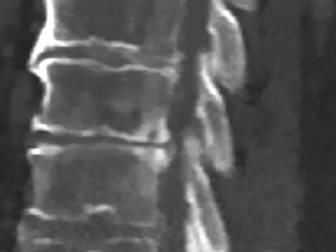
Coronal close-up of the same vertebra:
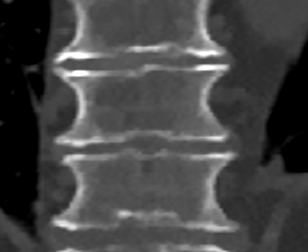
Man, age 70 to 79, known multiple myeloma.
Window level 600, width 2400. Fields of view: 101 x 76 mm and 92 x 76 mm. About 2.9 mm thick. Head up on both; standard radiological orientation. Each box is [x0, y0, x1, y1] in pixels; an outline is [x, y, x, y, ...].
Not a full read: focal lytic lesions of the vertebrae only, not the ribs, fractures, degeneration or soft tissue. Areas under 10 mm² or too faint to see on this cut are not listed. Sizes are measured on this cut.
Spine CT, one level in sagittal and coronal reformats, monoenergetic 40 keV image; low-dose, no contrast.
Thoracic spine.
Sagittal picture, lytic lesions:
Osteolytic lesion, 19 x 13 mm, outline [69, 69, 78, 69, 92, 76, 109, 74, 117, 78, 117, 88, 101, 102, 110, 107, 113, 113, 111, 117, 99, 117, 99, 103, 88, 90, 74, 92, 63, 86, 63, 76].
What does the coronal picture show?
- Osteolytic lesion, 15 x 13 mm, outline [129, 80, 139, 83, 140, 99, 124, 108, 136, 113, 133, 123, 127, 125, 123, 109, 116, 109, 108, 104, 96, 104, 96, 90, 104, 88, 109, 83].
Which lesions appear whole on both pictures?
The lesion at [63, 69, 117, 119] (sagittal) is the one at [96, 80, 140, 125] (coronal): 16 mm front to back, 13 mm side to side, 15 mm tall.